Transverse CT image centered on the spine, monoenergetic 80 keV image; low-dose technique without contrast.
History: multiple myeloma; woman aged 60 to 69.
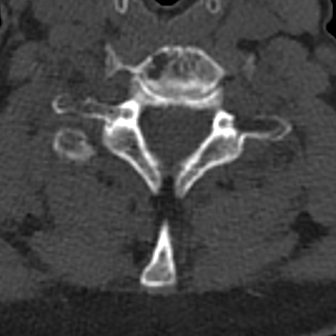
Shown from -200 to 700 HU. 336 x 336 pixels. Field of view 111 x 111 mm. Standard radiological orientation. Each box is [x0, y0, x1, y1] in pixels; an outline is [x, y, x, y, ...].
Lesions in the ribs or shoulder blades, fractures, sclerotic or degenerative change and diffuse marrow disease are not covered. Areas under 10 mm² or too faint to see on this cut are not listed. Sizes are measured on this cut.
Region: cervical and thoracic spine.
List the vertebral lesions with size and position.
10 x 5 mm focal lytic lesion, at [148, 53, 168, 78].
Total: one focal lytic lesion.